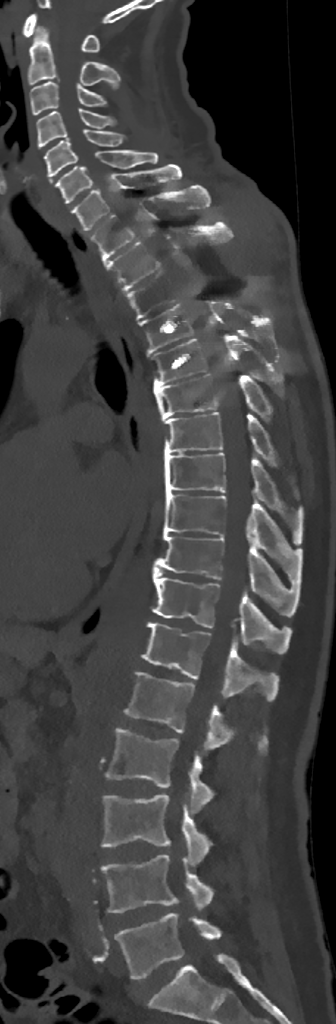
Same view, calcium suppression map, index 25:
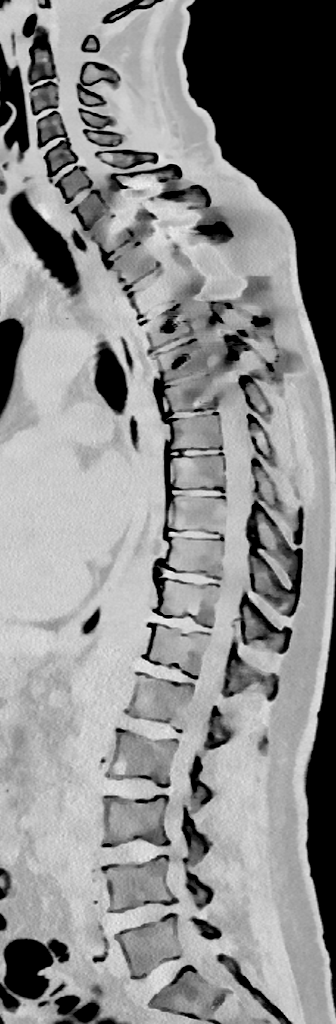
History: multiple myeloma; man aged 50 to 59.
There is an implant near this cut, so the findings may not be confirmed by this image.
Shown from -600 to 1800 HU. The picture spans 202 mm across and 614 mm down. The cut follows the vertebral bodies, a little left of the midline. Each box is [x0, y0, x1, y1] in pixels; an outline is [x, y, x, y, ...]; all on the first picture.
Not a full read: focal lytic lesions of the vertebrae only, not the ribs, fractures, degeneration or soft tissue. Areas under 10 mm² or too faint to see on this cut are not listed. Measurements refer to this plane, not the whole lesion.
Top picture: sagittal reconstruction of a spine CT, monoenergetic 40 keV image; unenhanced low-dose dual-energy scan.
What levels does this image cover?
Levels shown: C1 to L5.
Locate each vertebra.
C1: [23, 14, 99, 52]; C2: [28, 29, 119, 88]; C3: [29, 82, 106, 114]; C4: [36, 108, 115, 147]; C5: [44, 129, 124, 180]; C6: [55, 150, 157, 202]; C7: [72, 164, 181, 229]; T1: [91, 186, 209, 263]; T2: [105, 224, 232, 290]; T3: [126, 273, 178, 318]; T4: [139, 303, 276, 354]; T5: [150, 336, 283, 394]; T6: [154, 375, 271, 419]; T7: [164, 412, 297, 493]; T8: [164, 453, 303, 543]; T9: [163, 493, 302, 586]; T10: [156, 531, 299, 616]; T11: [153, 567, 291, 653]; T12: [141, 623, 278, 700]; L1: [125, 673, 268, 749]; L2: [105, 729, 213, 812]; L3: [101, 796, 209, 865]; L4: [101, 856, 213, 912]; L5: [114, 914, 221, 978]
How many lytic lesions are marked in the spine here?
Four osteolytic lesions.
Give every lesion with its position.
- 8 x 3 mm osteolytic lesion, at [122, 273, 131, 281].
- 17 x 12 mm osteolytic lesion, at [176, 458, 197, 484].
- 6 x 5 mm osteolytic lesion, at [176, 518, 184, 527].
- 12 x 7 mm osteolytic lesion, at [114, 754, 125, 773].